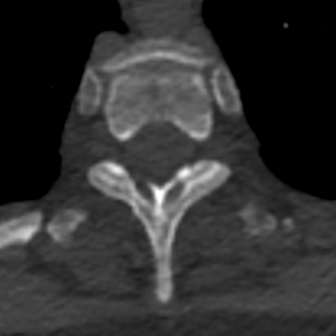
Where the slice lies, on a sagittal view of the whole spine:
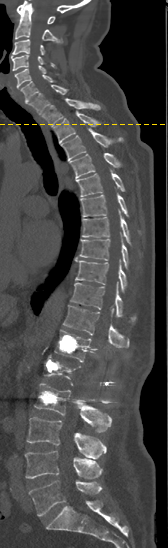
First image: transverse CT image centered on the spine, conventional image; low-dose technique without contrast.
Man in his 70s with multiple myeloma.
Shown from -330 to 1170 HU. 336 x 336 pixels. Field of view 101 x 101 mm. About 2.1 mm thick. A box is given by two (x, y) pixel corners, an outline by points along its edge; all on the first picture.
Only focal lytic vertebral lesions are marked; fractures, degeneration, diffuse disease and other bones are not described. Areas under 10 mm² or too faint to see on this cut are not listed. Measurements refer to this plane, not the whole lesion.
The slice cuts parts of T1, T2 and T3.
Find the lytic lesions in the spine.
No lytic lesion was outlined on this cut.